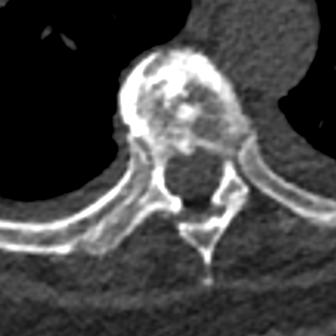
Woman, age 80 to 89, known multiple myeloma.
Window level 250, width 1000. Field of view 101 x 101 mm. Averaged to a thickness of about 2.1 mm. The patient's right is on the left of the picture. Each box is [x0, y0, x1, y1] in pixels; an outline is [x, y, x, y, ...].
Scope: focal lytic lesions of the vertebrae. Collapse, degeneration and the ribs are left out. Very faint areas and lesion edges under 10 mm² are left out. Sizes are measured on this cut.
Transverse CT image centered on the spine, standard (polyenergetic) image; low-dose, no contrast.
Region: thoracic spine.
Vertebra: [87, 53, 292, 255].
Lesions:
No focal lytic lesion is marked on this image.